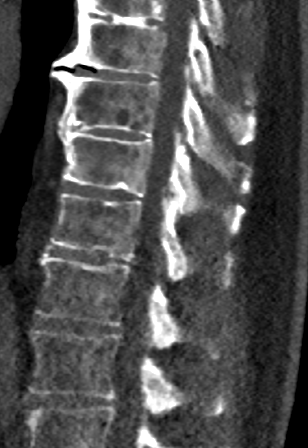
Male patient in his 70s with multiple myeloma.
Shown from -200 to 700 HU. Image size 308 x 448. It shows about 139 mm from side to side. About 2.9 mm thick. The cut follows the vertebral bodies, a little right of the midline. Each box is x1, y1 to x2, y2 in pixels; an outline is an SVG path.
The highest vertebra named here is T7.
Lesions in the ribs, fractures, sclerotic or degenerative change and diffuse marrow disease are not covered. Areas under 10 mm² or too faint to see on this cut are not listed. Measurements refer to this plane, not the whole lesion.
Sagittal reconstruction of a spine CT, conventional reconstruction; unenhanced low-dose dual-energy scan.
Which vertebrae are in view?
Levels shown: T7 to L2.
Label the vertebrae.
T7: x1=78 y1=0 x2=223 y2=44; T8: x1=55 y1=13 x2=255 y2=143; T9: x1=53 y1=71 x2=251 y2=192; T10: x1=59 y1=127 x2=244 y2=232; T11: x1=50 y1=194 x2=231 y2=285; T12: x1=37 y1=254 x2=181 y2=347; L1: x1=28 y1=332 x2=223 y2=414; L2: x1=28 y1=406 x2=162 y2=447
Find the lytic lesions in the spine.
- Osteolytic lesion, partly visible, at x1=102 y1=0 x2=125 y2=12; mean about 40 HU.
- Osteolytic lesion, 17 by 11 mm, seen as 2 separate areas, of which the first was measured, x1=93 y1=25 x2=127 y2=52 and x1=109 y1=48 x2=122 y2=64; mean about 30 HU.
- Osteolytic lesion, 14 by 11 mm, at x1=78 y1=84 x2=103 y2=113; mean about 10 HU.
- Osteolytic lesion, 6 by 3 mm, at x1=109 y1=86 x2=117 y2=97.
- Osteolytic lesion, 7 by 5 mm, at x1=117 y1=109 x2=127 y2=124.
- Osteolytic lesion, 7 by 5 mm, at x1=46 y1=338 x2=59 y2=352.